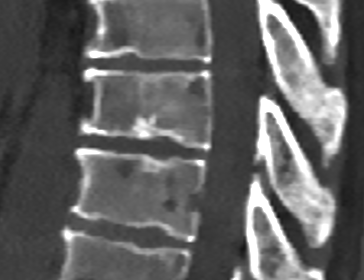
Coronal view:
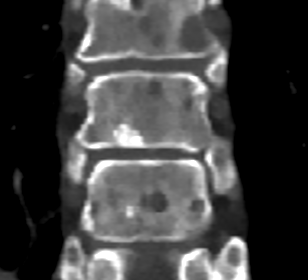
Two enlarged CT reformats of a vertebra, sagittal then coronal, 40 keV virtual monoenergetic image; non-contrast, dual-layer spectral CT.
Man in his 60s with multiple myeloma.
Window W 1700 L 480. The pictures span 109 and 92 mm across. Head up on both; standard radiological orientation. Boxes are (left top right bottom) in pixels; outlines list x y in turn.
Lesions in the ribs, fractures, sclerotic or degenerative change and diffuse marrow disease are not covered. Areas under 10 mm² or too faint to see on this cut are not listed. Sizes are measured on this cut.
Region: thoracic spine.
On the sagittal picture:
- 5 x 5 mm osteolytic lesion, at (110 30 126 45).
- 6 x 3 mm osteolytic lesion, at (195 26 204 45).
- 6 x 5 mm osteolytic lesion, at (188 79 204 97).
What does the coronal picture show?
- 11 x 8 mm osteolytic lesion, at (181 16 207 51).
- 5 x 4 mm osteolytic lesion, at (149 79 161 94).
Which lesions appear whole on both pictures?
Sagittal (188 79 204 97) matches coronal (149 79 161 94); AP 5 mm, transverse 4 mm, craniocaudal 6 mm.